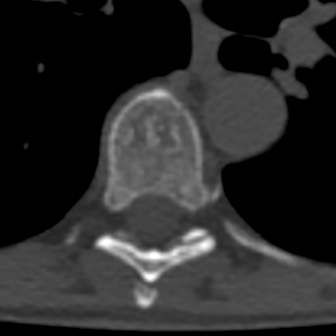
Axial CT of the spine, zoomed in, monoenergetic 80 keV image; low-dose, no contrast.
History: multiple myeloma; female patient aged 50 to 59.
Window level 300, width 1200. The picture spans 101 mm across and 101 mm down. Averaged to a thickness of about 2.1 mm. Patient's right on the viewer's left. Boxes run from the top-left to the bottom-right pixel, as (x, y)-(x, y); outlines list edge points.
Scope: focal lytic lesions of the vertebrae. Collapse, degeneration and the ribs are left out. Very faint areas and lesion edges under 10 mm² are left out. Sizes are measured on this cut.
Thoracic spine.
The vertebra's cross-section is at (96, 90)-(211, 281).
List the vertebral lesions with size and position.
1.4 x 0.6 cm osteolytic lesion, outline (145, 106) (151, 106) (152, 113) (140, 120) (143, 141) (138, 147) (132, 147) (134, 127) (131, 120) (136, 118). Osteolytic lesion, 1.0 x 0.4 cm, at (158, 116)-(172, 147).
In all, two osteolytic lesions on this image. Largest: 1.4 x 0.6 cm.